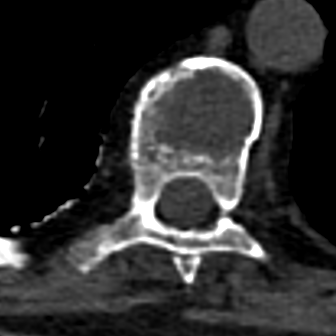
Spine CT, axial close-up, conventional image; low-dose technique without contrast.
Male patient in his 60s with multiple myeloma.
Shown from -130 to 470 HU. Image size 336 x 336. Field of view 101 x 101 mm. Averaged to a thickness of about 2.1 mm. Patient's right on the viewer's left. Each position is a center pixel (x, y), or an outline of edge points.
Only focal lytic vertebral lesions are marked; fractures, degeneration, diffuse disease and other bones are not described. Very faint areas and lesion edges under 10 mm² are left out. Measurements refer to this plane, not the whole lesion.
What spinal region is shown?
The slice lies in the thoracic spine.
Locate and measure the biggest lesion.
- 31 by 26 mm osteolytic lesion, outline (198, 72) (221, 72) (239, 82) (251, 103) (250, 132) (221, 158) (176, 149) (154, 137) (164, 118) (158, 106) (164, 93) (182, 87).